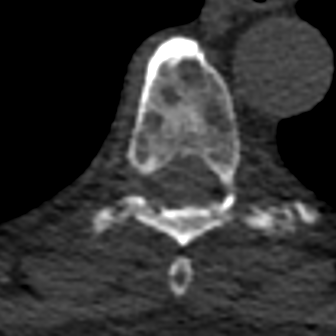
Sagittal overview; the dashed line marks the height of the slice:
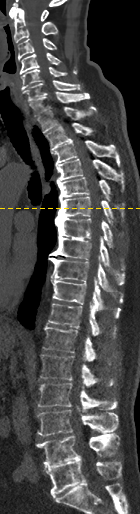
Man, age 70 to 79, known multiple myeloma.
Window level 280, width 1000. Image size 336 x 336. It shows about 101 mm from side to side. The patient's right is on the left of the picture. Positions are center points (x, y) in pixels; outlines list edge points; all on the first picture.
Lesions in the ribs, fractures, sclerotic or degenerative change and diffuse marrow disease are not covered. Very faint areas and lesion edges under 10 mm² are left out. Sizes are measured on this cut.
Top picture: axial CT of the spine, zoomed in, standard (polyenergetic) image; low-dose, no contrast.
Levels in the slice: T5 and T6.
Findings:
6 x 5 mm focal osteolytic lesion, at center (153, 121). 6 x 4 mm focal osteolytic lesion, at center (169, 95). 8 x 7 mm focal osteolytic lesion, outline (183, 60) (194, 60) (199, 64) (203, 76) (198, 82) (188, 84) (181, 77) (178, 65); attenuation near 40 HU. Focal osteolytic lesion, 10 x 6 mm, outline (213, 99) (229, 124) (226, 131) (219, 131) (204, 120) (204, 110); attenuation near 20 HU.
Total: four focal osteolytic lesions. Largest: 10 x 6 mm.